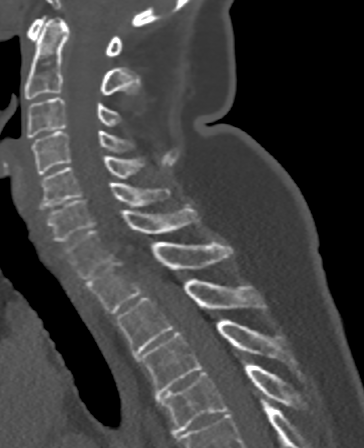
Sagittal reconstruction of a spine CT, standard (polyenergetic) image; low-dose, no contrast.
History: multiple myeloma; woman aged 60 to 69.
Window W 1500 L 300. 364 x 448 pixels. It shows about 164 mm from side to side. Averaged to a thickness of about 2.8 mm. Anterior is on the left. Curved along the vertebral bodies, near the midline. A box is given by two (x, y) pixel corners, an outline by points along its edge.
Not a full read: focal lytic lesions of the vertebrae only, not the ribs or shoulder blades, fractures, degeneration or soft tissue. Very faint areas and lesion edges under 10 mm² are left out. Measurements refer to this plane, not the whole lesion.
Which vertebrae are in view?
Levels shown: C1 to T5.
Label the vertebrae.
C1: (27, 17)-(121, 55)
C2: (25, 18)-(140, 98)
C3: (27, 97)-(119, 138)
C4: (31, 130)-(133, 174)
C5: (40, 155)-(144, 208)
C6: (46, 182)-(169, 241)
C7: (65, 207)-(199, 278)
T1: (87, 240)-(232, 313)
T2: (117, 280)-(264, 358)
T3: (139, 320)-(295, 397)
T4: (157, 364)-(305, 435)
T5: (177, 400)-(310, 447)
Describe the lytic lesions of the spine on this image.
- Focal osteolytic lesion, 12 mm, at (35, 55)-(55, 73).
- Focal osteolytic lesion, 5 mm, at (127, 325)-(135, 334).
- Focal osteolytic lesion, 11 mm, seen as 2 separate areas, of which the first was measured, (174, 396)-(190, 420) and (192, 386)-(205, 406).
- Focal osteolytic lesion, partly visible, at (228, 440)-(239, 447).